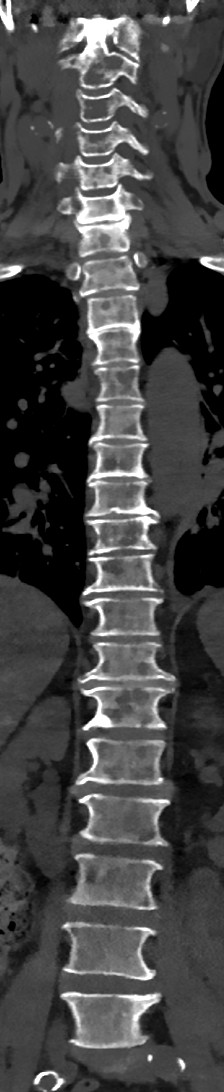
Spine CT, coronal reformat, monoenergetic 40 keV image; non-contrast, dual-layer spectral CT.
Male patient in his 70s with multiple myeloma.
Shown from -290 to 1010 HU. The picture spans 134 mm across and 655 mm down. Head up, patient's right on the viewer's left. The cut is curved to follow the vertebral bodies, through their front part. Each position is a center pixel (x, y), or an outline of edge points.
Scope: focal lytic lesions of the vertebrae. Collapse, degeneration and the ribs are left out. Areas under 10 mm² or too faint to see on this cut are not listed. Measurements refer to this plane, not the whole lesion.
Vertebrae in view: C1 to L5.
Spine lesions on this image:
| Finding | Size | Location |
|---|---|---|
| osteolytic lesion | 26 by 17 mm | outline (100, 49) (102, 49) (106, 56) (119, 57) (122, 60) (121, 67) (119, 70) (100, 68) (96, 72) (103, 75) (102, 81) (98, 84) (86, 83) (84, 78) (89, 69) (89, 66) (93, 62) (96, 64) (100, 61) (97, 55) (97, 52) |
| osteolytic lesion | 18 by 12 mm | center (96, 108) |
| osteolytic lesion | 14 by 6 mm | in 2 parts (size of the first), center (98, 137) and center (97, 148) |
| osteolytic lesion | 5 by 3 mm | center (107, 170) |
| osteolytic lesion | 8 by 6 mm | center (104, 240) |
| osteolytic lesion | 6 by 5 mm | center (105, 305) |
| osteolytic lesion | 13 by 11 mm | center (124, 378) |
| osteolytic lesion | 10 by 6 mm | center (129, 427) |
| osteolytic lesion | 17 by 9 mm | center (115, 463) |
| osteolytic lesion | 17 by 11 mm | in 2 parts (size of the first), center (130, 533) and center (108, 534) |
| osteolytic lesion | 14 by 9 mm | center (112, 567) |
| osteolytic lesion | 9 by 6 mm | center (143, 668) |
| osteolytic lesion | 29 by 14 mm | outline (135, 689) (147, 692) (148, 698) (144, 703) (137, 703) (133, 701) (128, 702) (127, 703) (132, 707) (133, 712) (123, 710) (119, 719) (110, 717) (105, 712) (106, 709) (119, 709) (120, 705) (115, 700) (117, 697) (119, 697) (123, 691) (132, 691) |
| osteolytic lesion | 13 by 7 mm | in 2 parts (size of the first), center (143, 772) and center (140, 752) |
| osteolytic lesion | 11 by 6 mm | center (146, 834) |
| osteolytic lesion | 9 by 6 mm | center (91, 875) |